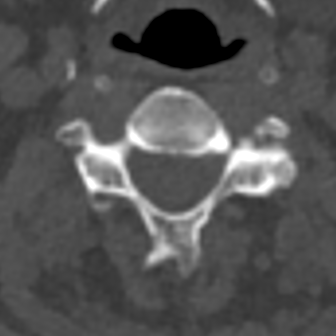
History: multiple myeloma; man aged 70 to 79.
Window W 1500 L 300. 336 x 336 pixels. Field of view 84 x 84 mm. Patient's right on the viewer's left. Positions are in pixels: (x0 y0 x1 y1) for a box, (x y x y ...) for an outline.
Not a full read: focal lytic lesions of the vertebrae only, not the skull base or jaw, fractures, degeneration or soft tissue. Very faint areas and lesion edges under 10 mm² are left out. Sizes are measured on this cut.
Axial CT slice, enlarged on the vertebra, conventional reconstruction; low-dose, no contrast.
Cervical spine.
Vertebra: (56 87 297 273).
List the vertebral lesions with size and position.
No lytic lesion was outlined on this cut.